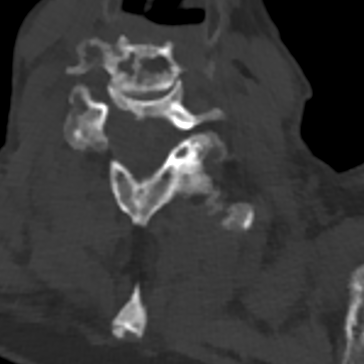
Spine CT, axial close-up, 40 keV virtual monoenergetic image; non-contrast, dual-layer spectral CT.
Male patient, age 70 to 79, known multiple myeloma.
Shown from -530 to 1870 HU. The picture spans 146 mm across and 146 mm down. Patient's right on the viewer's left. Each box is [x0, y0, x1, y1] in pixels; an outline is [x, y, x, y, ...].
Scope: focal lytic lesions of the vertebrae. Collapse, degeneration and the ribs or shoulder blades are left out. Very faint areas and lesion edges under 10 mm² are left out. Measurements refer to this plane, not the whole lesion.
Region: cervical and thoracic spine.
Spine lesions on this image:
8 by 6 mm osteolytic lesion, at [118, 54, 134, 74]. 11 by 6 mm osteolytic lesion, at [142, 57, 169, 73]. 5 by 3 mm osteolytic lesion, at [76, 98, 85, 109].
Total: three osteolytic lesions. Largest: 11 by 6 mm.